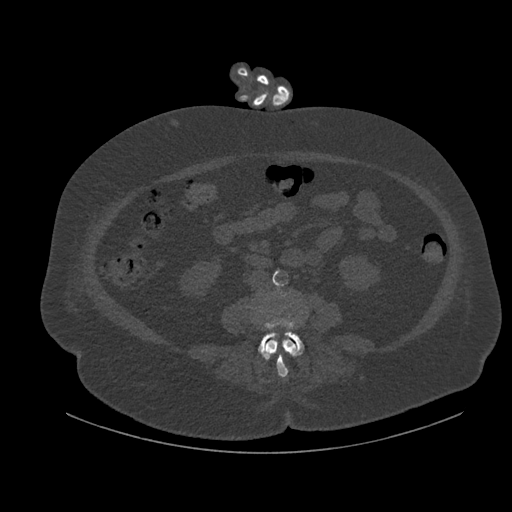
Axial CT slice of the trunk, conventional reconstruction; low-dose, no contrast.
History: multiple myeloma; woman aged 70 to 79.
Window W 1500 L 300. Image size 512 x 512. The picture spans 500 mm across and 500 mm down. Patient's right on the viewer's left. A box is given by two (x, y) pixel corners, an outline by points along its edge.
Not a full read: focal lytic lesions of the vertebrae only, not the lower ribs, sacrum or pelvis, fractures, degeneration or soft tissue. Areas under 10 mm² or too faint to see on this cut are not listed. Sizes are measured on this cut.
Lumbar spine.
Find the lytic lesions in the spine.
No lytic lesion was outlined on this cut.